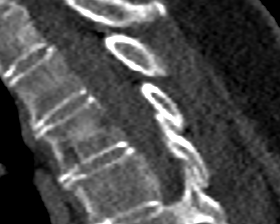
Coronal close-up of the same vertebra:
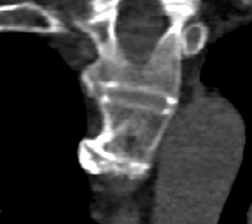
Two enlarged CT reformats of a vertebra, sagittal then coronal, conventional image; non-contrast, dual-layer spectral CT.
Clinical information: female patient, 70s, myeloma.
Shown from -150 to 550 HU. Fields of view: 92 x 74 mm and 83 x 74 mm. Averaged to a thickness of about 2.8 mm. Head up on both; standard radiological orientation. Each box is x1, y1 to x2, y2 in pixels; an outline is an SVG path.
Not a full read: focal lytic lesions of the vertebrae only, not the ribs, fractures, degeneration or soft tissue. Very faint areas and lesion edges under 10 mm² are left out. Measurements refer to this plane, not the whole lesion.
The pictures show the thoracic spine.
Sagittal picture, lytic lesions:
Osteolytic lesion, 9 x 5 mm, at x1=61 y1=140 x2=79 y2=162.
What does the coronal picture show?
- Osteolytic lesion, 5 x 4 mm, at x1=124 y1=136 x2=135 y2=149.
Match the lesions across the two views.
Sagittal x1=61 y1=140 x2=79 y2=162 matches coronal x1=124 y1=136 x2=135 y2=149; AP 6 mm, transverse 4 mm, craniocaudal 7 mm.